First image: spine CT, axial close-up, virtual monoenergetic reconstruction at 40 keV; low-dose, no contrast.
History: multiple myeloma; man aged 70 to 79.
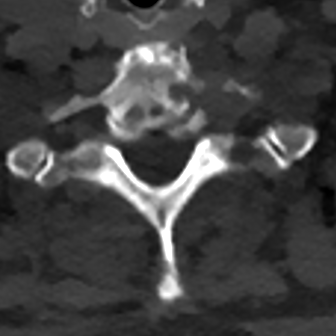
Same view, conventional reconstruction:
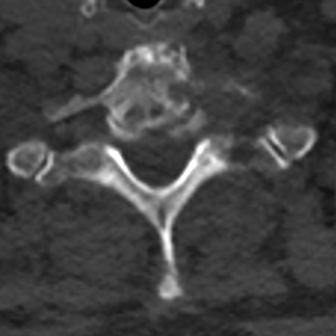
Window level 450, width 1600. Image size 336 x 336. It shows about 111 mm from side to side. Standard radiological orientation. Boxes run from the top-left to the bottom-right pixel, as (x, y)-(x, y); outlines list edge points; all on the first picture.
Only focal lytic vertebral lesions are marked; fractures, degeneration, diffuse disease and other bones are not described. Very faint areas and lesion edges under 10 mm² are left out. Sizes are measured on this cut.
Region: cervical and thoracic spine.
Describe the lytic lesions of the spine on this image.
[{"label": "lytic lesion", "size": "6 by 5 mm", "location": "(127, 104)-(144, 120)"},
{"label": "lytic lesion", "size": "12 by 7 mm", "location": "(169, 83)-(200, 106)"}]